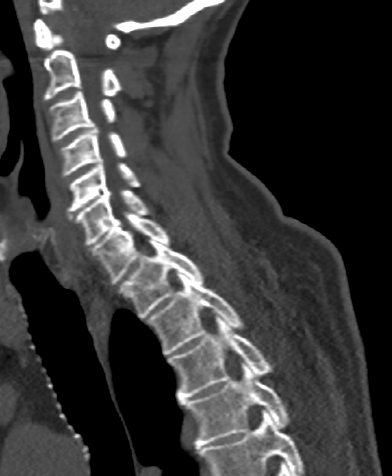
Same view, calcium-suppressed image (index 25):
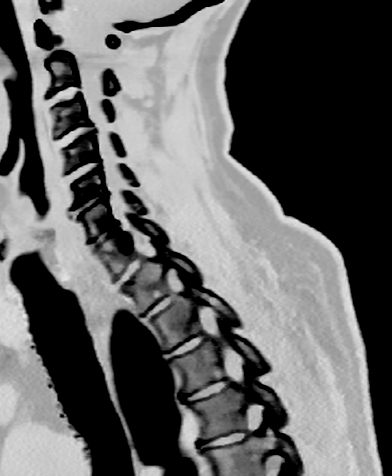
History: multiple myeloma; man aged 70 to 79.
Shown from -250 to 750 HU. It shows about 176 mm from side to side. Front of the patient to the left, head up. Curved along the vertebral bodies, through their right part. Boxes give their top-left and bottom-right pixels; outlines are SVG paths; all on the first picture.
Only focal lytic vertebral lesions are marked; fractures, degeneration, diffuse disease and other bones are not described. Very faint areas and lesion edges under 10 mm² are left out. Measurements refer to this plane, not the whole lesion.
Top picture: sagittal reconstruction of a spine CT, conventional image; low-dose technique without contrast.
Vertebrae in view: C1 to T5.
Findings:
No lytic lesion was outlined on this cut.